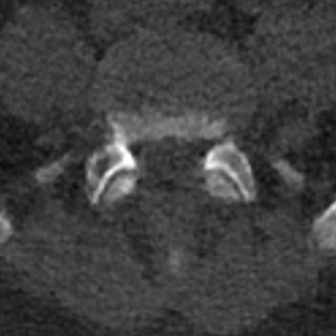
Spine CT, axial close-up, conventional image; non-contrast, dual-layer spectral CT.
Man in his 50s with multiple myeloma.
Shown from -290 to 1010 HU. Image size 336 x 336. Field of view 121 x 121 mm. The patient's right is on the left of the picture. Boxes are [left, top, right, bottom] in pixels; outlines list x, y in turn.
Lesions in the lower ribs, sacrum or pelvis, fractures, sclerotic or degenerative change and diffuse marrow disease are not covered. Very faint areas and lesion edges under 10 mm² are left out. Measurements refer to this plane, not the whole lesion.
The slice lies in the lumbar spine.
The slice cuts parts of L4 and L5.
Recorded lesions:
No lytic lesion is recorded on this cut.